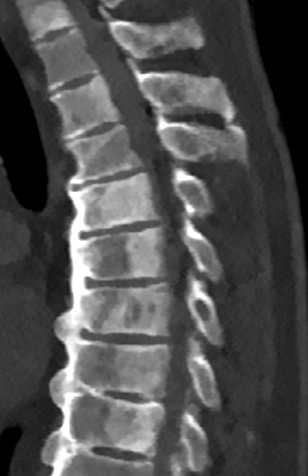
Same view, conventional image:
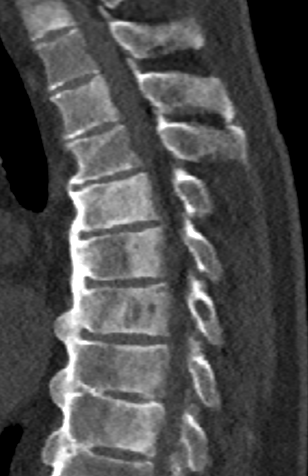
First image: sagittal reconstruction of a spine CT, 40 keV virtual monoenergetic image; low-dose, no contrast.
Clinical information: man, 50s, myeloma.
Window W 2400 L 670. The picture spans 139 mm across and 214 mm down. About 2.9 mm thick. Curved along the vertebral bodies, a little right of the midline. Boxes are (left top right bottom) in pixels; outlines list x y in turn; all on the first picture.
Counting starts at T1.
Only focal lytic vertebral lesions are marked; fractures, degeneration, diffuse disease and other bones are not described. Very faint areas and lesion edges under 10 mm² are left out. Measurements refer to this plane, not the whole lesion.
Levels shown: T1 to T10.
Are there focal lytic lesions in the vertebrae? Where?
6 x 4 mm osteolytic lesion, at (71 114 79 126). 7 x 4 mm osteolytic lesion, at (132 305 140 319). 4 x 3 mm osteolytic lesion, at (147 305 153 313). Osteolytic lesion, 9 x 5 mm, at (195 301 207 319). Osteolytic lesion, 4 x 3 mm, at (100 405 107 414).
In all, five osteolytic lesions on this image. The largest measures 9 x 5 mm.